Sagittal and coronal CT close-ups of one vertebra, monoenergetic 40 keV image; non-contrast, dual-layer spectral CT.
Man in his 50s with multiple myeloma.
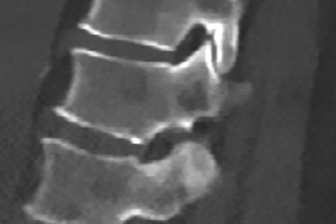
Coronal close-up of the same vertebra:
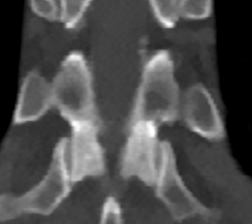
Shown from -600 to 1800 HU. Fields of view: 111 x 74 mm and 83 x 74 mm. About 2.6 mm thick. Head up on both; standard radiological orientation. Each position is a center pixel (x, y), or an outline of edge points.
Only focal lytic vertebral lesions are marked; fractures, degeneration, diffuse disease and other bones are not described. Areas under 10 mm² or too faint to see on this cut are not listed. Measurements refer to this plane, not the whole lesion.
Thoracic and lumbar spine.
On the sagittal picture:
Focal osteolytic lesion, 1.0 x 0.6 cm, at center (191, 100).
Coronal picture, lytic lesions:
Focal osteolytic lesion, 0.7 x 0.5 cm, at center (69, 97).
Focal osteolytic lesion, 0.8 x 0.6 cm, at center (157, 100).
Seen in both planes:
Sagittal center (191, 100) matches coronal center (157, 100); AP 9 mm, transverse 7 mm, craniocaudal 6 mm.